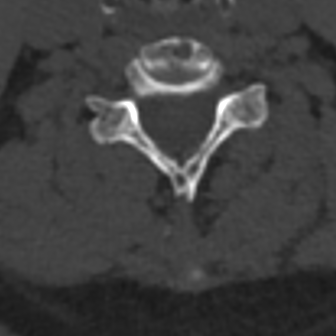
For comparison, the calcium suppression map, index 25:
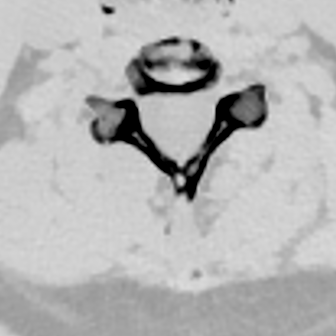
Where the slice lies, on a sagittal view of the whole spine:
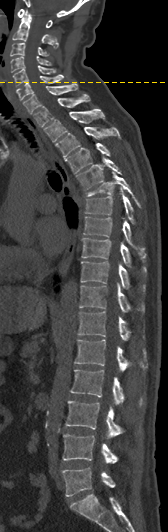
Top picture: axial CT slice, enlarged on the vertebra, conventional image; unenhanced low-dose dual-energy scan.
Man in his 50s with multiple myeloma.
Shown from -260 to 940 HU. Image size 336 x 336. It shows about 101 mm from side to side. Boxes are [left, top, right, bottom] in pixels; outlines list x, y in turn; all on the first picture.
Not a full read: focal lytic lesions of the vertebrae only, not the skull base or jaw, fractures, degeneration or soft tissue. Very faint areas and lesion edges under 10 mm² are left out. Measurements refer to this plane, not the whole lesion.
Levels in the slice: C5 and C6.
Lesions:
5 x 4 mm focal osteolytic lesion, at [172, 43, 189, 58].